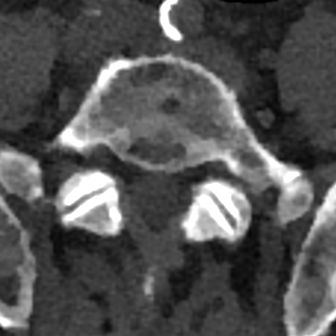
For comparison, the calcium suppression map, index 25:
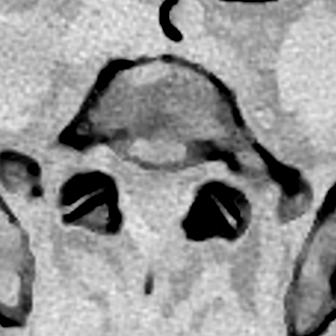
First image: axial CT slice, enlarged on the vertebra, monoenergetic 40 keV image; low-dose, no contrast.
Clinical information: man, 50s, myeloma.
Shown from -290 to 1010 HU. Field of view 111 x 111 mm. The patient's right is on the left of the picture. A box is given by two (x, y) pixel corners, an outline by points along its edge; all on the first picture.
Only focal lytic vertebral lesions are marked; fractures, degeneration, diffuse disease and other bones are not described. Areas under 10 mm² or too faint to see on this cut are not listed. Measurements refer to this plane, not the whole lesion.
The slice lies in the lumbar spine.
The vertebra's cross-section is at (57, 55)-(298, 240).
Lesions:
[{"label": "osteolytic lesion", "size": "1.9 x 0.8 cm", "location": "(127, 138)-(185, 163)"},
{"label": "osteolytic lesion", "size": "0.8 x 0.6 cm", "location": "in 2 parts (size of the first), (146, 63)-(168, 80) and (130, 70)-(141, 85)"},
{"label": "osteolytic lesion", "size": "0.6 x 0.5 cm", "location": "(161, 99)-(179, 113)"}]